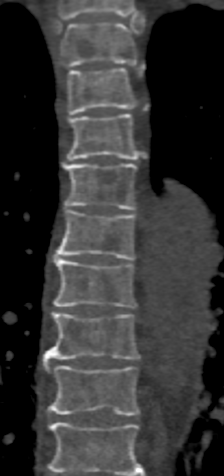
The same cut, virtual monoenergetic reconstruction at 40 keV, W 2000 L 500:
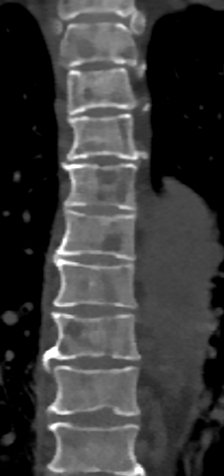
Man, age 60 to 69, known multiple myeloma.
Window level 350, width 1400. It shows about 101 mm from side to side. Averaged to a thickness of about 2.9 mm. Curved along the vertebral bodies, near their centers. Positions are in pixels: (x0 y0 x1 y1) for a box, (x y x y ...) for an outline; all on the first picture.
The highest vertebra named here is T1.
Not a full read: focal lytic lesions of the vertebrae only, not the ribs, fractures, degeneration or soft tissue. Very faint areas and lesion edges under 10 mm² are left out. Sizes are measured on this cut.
Top picture: spine CT, coronal reformat, standard (polyenergetic) image; non-contrast, dual-layer spectral CT.
The image shows T1 to T10.
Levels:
T1: (58 0 133 18); T2: (60 22 135 66); T3: (67 68 135 114); T4: (67 115 140 159); T5: (63 164 135 210); T6: (56 211 135 260); T7: (54 259 135 307); T8: (43 312 140 362); T9: (43 363 140 415); T10: (47 423 144 475)
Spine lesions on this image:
10 x 8 mm lytic lesion, at (76 39 95 57); about 70 HU inside. Lytic lesion, 9 x 5 mm, at (117 46 135 57). Lytic lesion, 8 x 4 mm, seen as 2 separate areas, of which the first was measured, (109 93 126 103) and (84 88 92 99). Lytic lesion, 13 x 4 mm, at (117 119 127 147); about 120 HU inside. Lytic lesion, 18 x 14 mm, outline (124 168 129 168 131 170 131 178 127 185 124 201 118 201 115 192 117 190 117 184 123 179 123 175 119 174 111 184 107 184 98 179 96 173 98 170 103 170 113 171 119 174); about 70 HU inside. 6 x 4 mm lytic lesion, at (97 188 106 200). 11 x 8 mm lytic lesion, at (102 233 122 250); about 60 HU inside. 10 x 6 mm lytic lesion, at (104 283 118 303); about 80 HU inside. 5 x 4 mm lytic lesion, at (60 343 68 351). Lytic lesion, 12 x 8 mm, at (64 321 87 341); about 80 HU inside. 13 x 10 mm lytic lesion, at (61 428 85 450); about 90 HU inside.
In all, eleven lytic lesions on this image. Largest: 18 x 14 mm.